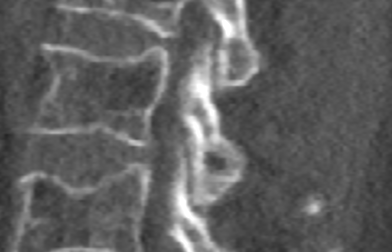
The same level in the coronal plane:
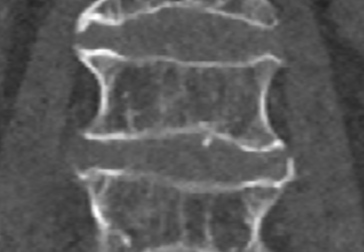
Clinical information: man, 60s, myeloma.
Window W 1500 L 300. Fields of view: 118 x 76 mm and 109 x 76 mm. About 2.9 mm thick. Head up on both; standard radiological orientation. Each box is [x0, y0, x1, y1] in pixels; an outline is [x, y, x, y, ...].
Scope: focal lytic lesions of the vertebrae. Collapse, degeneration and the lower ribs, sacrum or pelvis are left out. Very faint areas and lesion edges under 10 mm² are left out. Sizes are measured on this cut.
Sagittal and coronal CT close-ups of one vertebra, standard (polyenergetic) image; low-dose technique without contrast.
The pictures show the lumbar spine.
Centered on L2. Also in view: L1 and L3.
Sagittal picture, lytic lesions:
| Label | Size on this cut | Position |
|---|---|---|
| focal osteolytic lesion | partly shown | [126, 0, 143, 11] |
| focal osteolytic lesion | 23 x 14 mm | outline [91, 66, 101, 69, 103, 81, 116, 68, 142, 67, 152, 70, 150, 100, 142, 107, 129, 107, 123, 111, 108, 110, 94, 93, 78, 83] |
| focal osteolytic lesion | 24 x 19 mm | in 2 parts (size of the first), outline [38, 182, 59, 189, 70, 200, 68, 205, 88, 195, 107, 202, 110, 206, 108, 210, 94, 206, 88, 210, 85, 217, 88, 244, 44, 246, 51, 220, 34, 210, 34, 185] and [115, 232, 127, 249] |
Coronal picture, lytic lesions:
| Finding | Size | Location |
|---|---|---|
| focal osteolytic lesion | partly shown | [225, 0, 240, 10] |
| focal osteolytic lesion | 22 x 13 mm | outline [127, 67, 146, 67, 155, 72, 153, 79, 159, 87, 159, 93, 146, 110, 140, 111, 131, 105, 131, 96, 126, 91, 123, 94, 127, 102, 123, 111, 126, 126, 109, 128, 108, 115, 114, 108, 111, 93, 115, 80] |
| focal osteolytic lesion | 13 x 8 mm | in 3 parts (size of the first), outline [243, 96, 253, 98, 257, 112, 245, 133, 233, 134, 232, 128, 240, 118, 233, 102, 239, 101], [210, 77, 229, 107] and [188, 84, 201, 97] |
| focal osteolytic lesion | partly shown | in 3 parts, outline [238, 191, 245, 195, 247, 241, 244, 245, 231, 246, 226, 251, 217, 247, 209, 223, 212, 215, 208, 211, 203, 215, 205, 220, 201, 226, 201, 237, 190, 240, 186, 229, 189, 217, 186, 201, 192, 196, 214, 197], outline [119, 182, 123, 183, 122, 193, 132, 194, 134, 198, 129, 206, 123, 208, 123, 216, 129, 226, 142, 234, 145, 244, 139, 248, 134, 247, 134, 241, 118, 225, 114, 217, 115, 212, 123, 207, 115, 203, 109, 190, 116, 187] and outline [170, 210, 175, 214, 179, 235, 175, 240, 164, 240, 163, 223] |
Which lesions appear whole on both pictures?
The lesion at [78, 66, 153, 111] (sagittal) is the one at [108, 67, 159, 128] (coronal): 23 mm front to back, 15 mm side to side, 18 mm tall.